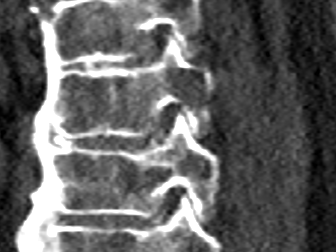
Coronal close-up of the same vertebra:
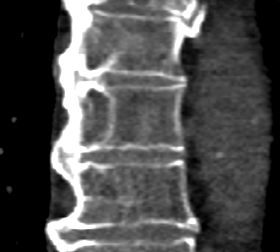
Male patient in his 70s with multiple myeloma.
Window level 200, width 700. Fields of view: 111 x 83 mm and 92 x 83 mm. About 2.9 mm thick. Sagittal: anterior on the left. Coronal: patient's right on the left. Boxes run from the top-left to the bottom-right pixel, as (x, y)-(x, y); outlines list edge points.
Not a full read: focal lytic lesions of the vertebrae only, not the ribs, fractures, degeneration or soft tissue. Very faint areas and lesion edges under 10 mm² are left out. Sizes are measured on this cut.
Sagittal and coronal CT close-ups of one vertebra, conventional image; non-contrast, dual-layer spectral CT.
The pictures show the thoracic spine.
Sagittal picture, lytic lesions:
17 by 10 mm focal lytic lesion, at (57, 8)-(88, 59).
6 by 4 mm focal lytic lesion, at (110, 30)-(123, 47).
18 by 14 mm focal lytic lesion, at (62, 75)-(106, 130).
6 by 3 mm focal lytic lesion, at (116, 79)-(126, 96).
19 by 12 mm focal lytic lesion, at (116, 158)-(171, 194).
Partly shown focal lytic lesion, at (101, 232)-(135, 251).
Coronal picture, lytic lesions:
Partly shown focal lytic lesion, at (106, 0)-(126, 4).
17 by 7 mm focal lytic lesion, at (86, 90)-(106, 140).
14 by 7 mm focal lytic lesion, at (116, 100)-(138, 140).
6 by 4 mm focal lytic lesion, at (100, 186)-(117, 200).
11 by 9 mm focal lytic lesion, outline (170, 187) (180, 190) (179, 200) (183, 203) (185, 213) (180, 219) (162, 217) (157, 211) (171, 205).
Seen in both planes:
Sagittal (62, 75)-(106, 130) matches coronal (86, 90)-(106, 140); AP 15 mm, transverse 7 mm, craniocaudal 18 mm.